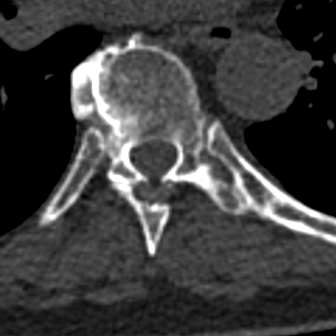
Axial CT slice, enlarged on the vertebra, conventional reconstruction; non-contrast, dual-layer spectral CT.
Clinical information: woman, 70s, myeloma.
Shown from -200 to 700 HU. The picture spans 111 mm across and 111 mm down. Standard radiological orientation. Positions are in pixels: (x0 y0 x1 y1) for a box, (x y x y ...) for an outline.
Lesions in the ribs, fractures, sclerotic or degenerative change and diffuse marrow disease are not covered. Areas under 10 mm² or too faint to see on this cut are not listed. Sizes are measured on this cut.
Region: thoracic spine.
Levels in the slice: T8 and T9.
T9 lies at (73 38 245 214).
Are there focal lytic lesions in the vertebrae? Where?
1.8 x 0.7 cm focal lytic lesion, outline (135 50 138 53 153 52 161 55 165 62 162 69 159 72 147 68 134 69 129 72 122 70 119 63 113 69 113 63 121 55); about 60 HU inside.
Total: one focal lytic lesion.